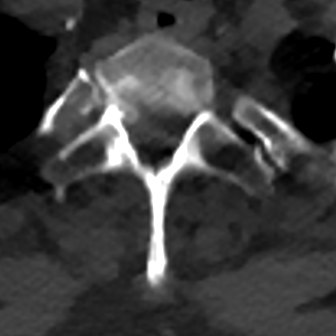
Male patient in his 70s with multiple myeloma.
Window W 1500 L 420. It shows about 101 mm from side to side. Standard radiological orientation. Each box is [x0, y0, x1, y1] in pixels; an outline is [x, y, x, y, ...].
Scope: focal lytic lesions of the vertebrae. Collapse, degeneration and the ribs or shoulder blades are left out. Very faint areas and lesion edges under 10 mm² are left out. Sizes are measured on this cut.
Axial CT of the spine, zoomed in, monoenergetic 40 keV image; low-dose technique without contrast.
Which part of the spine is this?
Thoracic spine.
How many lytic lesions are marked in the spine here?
No lytic lesion is recorded on this cut.